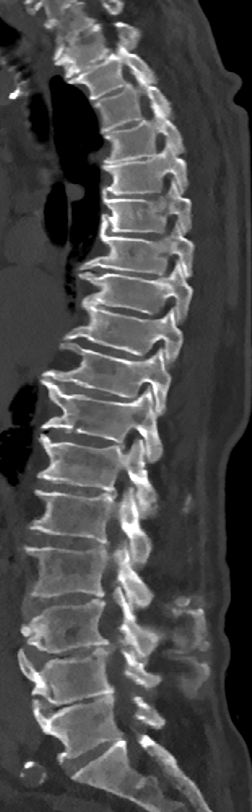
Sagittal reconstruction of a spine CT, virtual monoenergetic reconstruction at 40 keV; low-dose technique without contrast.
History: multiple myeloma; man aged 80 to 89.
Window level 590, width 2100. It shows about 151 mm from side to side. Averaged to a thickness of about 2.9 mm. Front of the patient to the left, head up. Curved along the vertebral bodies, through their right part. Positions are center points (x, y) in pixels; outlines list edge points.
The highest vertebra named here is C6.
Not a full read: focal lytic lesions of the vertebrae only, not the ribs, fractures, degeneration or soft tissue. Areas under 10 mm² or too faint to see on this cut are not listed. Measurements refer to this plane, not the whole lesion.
The image shows C6 to L5.
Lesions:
9 x 5 mm focal osteolytic lesion, at center (81, 424). Focal osteolytic lesion, 10 x 5 mm, at center (72, 631).
Summary: two focal osteolytic lesions.